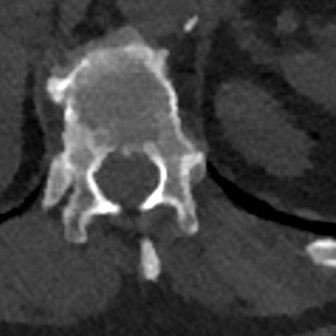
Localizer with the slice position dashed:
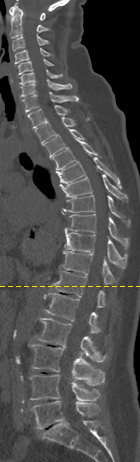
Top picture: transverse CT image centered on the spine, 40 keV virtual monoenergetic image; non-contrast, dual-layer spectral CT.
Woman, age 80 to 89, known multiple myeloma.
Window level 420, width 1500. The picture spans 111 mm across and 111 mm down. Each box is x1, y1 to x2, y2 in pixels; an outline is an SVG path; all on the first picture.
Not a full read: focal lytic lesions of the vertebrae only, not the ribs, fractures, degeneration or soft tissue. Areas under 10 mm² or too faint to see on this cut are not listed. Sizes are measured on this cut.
Levels in the slice: T11 and T12.
The vertebra's cross-section is at x1=47 y1=41 x2=197 y2=242.
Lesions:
No lytic lesion is recorded on this cut.